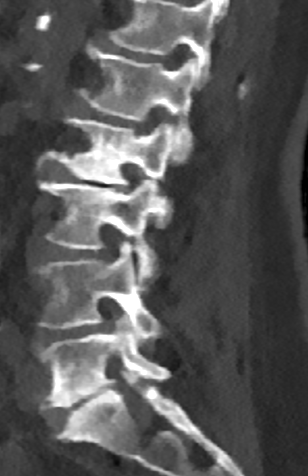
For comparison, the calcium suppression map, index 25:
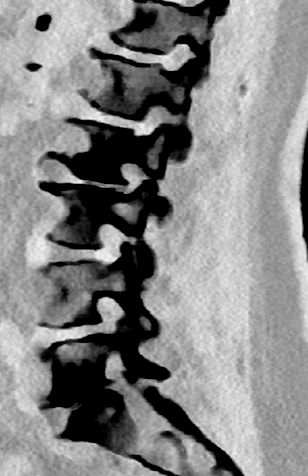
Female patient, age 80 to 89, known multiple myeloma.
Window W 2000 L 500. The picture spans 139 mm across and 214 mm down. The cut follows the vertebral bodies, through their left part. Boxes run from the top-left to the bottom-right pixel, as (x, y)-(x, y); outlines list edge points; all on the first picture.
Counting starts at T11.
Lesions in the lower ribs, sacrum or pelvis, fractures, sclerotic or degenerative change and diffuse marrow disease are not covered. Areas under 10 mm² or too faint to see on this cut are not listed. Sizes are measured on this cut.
Top picture: spine CT, sagittal reformat, monoenergetic 40 keV image; non-contrast, dual-layer spectral CT.
Levels shown: T11 to L5.
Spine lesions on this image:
No focal lytic lesion is marked on this image.